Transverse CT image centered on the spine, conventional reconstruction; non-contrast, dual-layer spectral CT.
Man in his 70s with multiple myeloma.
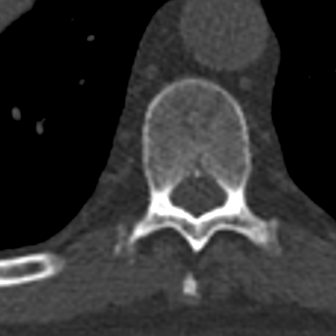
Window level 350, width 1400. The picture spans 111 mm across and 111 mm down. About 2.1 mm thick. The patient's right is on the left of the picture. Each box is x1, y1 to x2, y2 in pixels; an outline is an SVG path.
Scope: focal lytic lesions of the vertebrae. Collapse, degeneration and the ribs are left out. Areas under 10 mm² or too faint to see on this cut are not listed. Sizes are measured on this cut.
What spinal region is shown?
Thoracic spine.
The slice passes through T10.
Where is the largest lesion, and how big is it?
No lytic lesion was outlined on this cut.